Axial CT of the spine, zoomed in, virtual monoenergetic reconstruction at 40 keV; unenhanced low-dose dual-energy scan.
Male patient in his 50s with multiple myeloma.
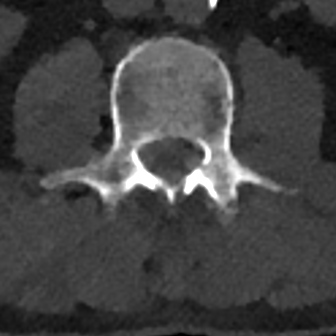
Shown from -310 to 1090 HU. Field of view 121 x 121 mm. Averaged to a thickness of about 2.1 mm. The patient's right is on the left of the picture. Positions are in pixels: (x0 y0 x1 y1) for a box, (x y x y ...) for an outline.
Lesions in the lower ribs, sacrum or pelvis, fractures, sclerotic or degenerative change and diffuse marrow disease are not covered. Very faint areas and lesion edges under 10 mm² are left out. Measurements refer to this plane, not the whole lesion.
Lumbar spine.
This is L3.
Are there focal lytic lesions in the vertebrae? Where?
15 mm focal osteolytic lesion, at (116 75 137 117). Focal osteolytic lesion, 10 mm, at (207 94 222 120).
Total: two focal osteolytic lesions. The largest measures 15 mm.